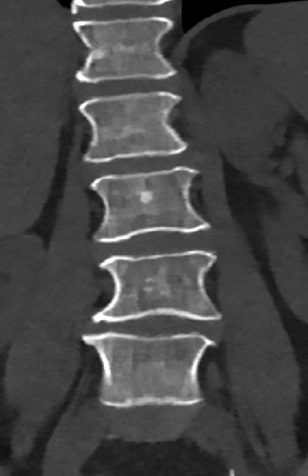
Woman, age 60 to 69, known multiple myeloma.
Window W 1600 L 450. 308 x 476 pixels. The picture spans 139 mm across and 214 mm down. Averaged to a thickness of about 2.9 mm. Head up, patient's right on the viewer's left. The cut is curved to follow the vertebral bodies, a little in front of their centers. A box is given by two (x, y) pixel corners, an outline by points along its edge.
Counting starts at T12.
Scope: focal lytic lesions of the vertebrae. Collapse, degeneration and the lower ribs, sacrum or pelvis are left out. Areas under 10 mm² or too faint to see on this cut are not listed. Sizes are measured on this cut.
Spine CT, coronal reformat, virtual monoenergetic reconstruction at 40 keV; unenhanced low-dose dual-energy scan.
Vertebrae in view: T12 to L5.
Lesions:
Osteolytic lesion, 0.7 x 0.5 cm, at (82, 26)-(92, 38). 0.5 x 0.3 cm osteolytic lesion, at (168, 175)-(176, 184). Osteolytic lesion, 0.8 x 0.4 cm, at (139, 291)-(147, 309). Osteolytic lesion, 0.7 x 0.5 cm, at (167, 275)-(181, 285).
Total: four osteolytic lesions. The largest measures 0.8 x 0.4 cm.